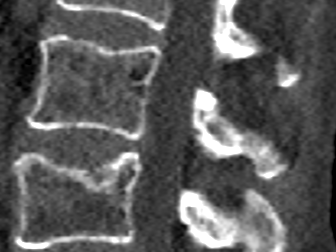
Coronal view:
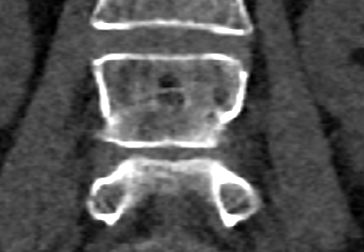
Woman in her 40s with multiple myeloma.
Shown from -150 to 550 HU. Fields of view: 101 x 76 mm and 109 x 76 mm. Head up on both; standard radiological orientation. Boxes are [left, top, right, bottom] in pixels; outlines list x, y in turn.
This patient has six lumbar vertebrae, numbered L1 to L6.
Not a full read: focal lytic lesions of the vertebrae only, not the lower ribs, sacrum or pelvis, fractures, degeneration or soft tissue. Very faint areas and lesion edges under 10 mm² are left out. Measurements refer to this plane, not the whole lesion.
Two enlarged CT reformats of a vertebra, sagittal then coronal, standard (polyenergetic) image; unenhanced low-dose dual-energy scan.
Lumbar spine.
Centered on L3. Neighbors in view: L2 and L4.
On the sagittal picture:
- 6 mm focal osteolytic lesion, at [129, 66, 147, 79].
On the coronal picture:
- 8 mm focal osteolytic lesion, in 2 parts (size of the first), [158, 92, 183, 104] and [158, 74, 177, 87].
- 5 mm focal osteolytic lesion, at [214, 88, 227, 104].